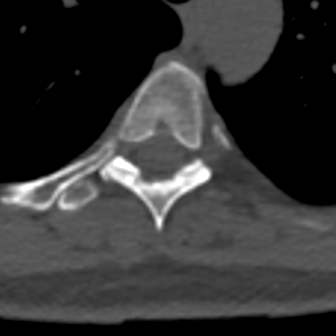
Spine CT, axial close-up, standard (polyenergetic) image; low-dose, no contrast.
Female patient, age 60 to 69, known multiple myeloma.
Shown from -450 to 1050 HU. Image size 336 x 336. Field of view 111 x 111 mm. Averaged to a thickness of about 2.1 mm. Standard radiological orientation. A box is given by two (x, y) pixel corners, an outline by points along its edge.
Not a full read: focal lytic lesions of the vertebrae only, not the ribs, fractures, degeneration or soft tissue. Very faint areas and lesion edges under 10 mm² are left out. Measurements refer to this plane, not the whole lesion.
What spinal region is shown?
The slice lies in the thoracic spine.
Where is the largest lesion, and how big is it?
No focal lytic lesion is marked on this image.